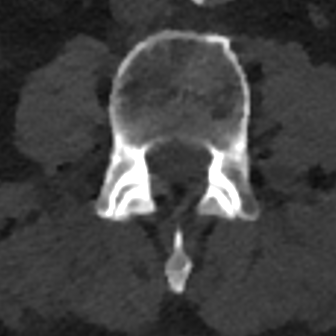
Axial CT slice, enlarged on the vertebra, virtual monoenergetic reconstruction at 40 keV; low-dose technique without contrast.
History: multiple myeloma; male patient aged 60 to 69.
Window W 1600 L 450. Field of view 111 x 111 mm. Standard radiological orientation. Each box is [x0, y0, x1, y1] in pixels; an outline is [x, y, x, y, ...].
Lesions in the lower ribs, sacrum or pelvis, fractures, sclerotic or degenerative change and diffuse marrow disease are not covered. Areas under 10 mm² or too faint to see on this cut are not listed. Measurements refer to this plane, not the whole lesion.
Lumbar spine.
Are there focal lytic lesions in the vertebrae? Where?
[{"label": "osteolytic lesion", "size": "6 by 5 mm", "location": "[124, 80, 141, 94]"},
{"label": "osteolytic lesion", "size": "13 by 8 mm", "location": "outline [195, 95, 216, 95, 219, 103, 231, 104, 231, 113, 213, 120, 212, 109, 204, 108, 203, 102, 195, 99]"}]